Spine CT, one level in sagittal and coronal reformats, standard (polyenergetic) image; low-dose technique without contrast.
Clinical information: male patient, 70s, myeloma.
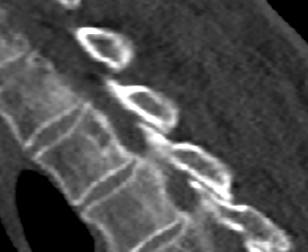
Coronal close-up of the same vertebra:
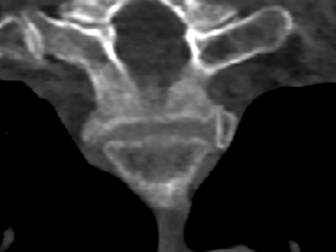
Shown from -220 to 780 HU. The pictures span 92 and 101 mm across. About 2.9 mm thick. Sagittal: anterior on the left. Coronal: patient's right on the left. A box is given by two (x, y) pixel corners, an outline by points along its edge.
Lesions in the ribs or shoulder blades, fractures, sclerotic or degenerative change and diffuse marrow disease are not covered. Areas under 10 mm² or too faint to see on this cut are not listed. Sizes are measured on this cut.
Cervical and thoracic spine.
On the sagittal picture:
- Lytic lesion, partly visible, at (0, 18)-(17, 42).
- Lytic lesion, 6 x 4 mm, at (2, 92)-(21, 106).
- Lytic lesion, 5 x 3 mm, at (19, 122)-(34, 133).
- Lytic lesion, 8 x 4 mm, at (51, 152)-(70, 176).
- Lytic lesion, 8 x 4 mm, at (88, 122)-(108, 144).
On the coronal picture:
- Lytic lesion, 10 x 6 mm, outline (128, 153) (139, 165) (143, 165) (146, 156) (150, 156) (153, 165) (150, 174) (144, 175) (139, 170) (128, 169).
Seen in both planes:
Sagittal (51, 152)-(70, 176) matches coronal (126, 153)-(153, 175).